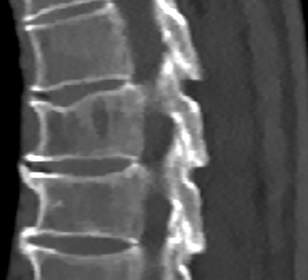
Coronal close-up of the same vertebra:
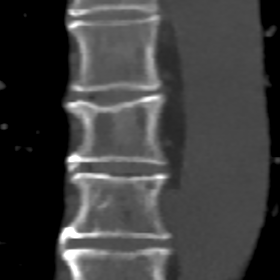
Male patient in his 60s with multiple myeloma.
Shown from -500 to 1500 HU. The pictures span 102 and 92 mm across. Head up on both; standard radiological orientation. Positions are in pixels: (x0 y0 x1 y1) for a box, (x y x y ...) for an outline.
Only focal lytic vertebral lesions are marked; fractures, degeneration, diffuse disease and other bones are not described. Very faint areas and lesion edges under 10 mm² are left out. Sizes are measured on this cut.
Spine CT, one level in sagittal and coronal reformats, monoenergetic 40 keV image; low-dose technique without contrast.
Region: thoracic spine.
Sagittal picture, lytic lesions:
0.7 x 0.3 cm focal osteolytic lesion, at (40 33 48 54).
1.3 x 0.7 cm focal osteolytic lesion, at (49 112 69 150).
1.1 x 0.5 cm focal osteolytic lesion, at (91 105 107 138).
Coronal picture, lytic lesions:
- 1.3 x 0.6 cm focal osteolytic lesion, at (95 113 114 152).
- 0.7 x 0.4 cm focal osteolytic lesion, at (121 207 132 225).
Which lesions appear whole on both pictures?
Sagittal (49 112 69 150) matches coronal (95 113 114 152); AP 7 mm, transverse 6 mm, craniocaudal 13 mm.